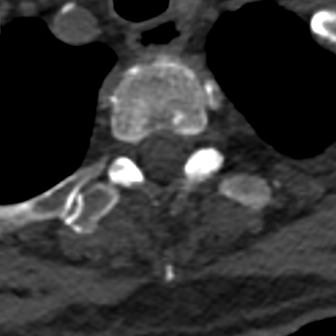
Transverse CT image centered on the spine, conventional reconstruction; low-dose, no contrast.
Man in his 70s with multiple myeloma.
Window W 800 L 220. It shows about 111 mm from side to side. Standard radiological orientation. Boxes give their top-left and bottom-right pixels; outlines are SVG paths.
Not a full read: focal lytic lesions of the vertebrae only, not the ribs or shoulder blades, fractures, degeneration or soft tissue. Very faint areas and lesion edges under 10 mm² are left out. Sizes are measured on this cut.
The slice lies in the thoracic spine.
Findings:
No lytic lesion was outlined on this cut.